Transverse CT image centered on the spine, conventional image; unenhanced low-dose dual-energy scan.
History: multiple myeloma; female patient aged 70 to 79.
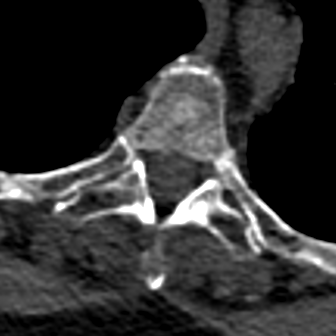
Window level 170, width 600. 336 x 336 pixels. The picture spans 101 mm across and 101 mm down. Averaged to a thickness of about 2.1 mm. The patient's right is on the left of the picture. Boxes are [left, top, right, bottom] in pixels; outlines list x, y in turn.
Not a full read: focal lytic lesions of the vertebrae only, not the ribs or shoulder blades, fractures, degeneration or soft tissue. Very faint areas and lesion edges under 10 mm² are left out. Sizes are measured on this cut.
The slice lies in the thoracic spine.
Spine lesions on this image:
No lytic lesion was outlined on this cut.